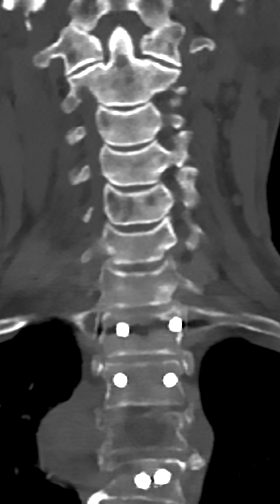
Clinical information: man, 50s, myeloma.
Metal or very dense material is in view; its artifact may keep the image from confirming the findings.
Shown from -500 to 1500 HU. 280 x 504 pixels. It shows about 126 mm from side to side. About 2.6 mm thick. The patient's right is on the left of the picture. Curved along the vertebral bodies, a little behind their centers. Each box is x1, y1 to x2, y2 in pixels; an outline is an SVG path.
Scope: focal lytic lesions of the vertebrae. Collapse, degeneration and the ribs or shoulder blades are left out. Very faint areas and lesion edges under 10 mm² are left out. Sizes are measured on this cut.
Coronal CT reformat of the spine, 40 keV virtual monoenergetic image; low-dose, no contrast.
Vertebrae in view: C1 to T4.
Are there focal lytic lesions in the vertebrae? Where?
| Finding | Size | Location |
|---|---|---|
| lytic lesion | 14 mm | x1=107 y1=193 x2=133 y2=213 |